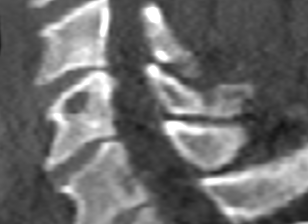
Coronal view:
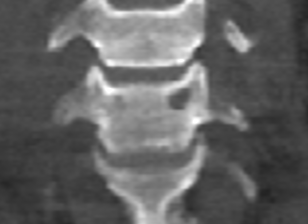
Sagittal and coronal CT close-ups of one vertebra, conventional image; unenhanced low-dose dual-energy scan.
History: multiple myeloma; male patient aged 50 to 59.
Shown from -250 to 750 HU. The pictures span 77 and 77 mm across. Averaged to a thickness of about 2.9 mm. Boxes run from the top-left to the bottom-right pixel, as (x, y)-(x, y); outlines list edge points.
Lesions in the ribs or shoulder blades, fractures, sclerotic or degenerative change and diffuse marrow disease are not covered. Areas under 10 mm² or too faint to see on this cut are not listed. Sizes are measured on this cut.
Region: cervical spine.
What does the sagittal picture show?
- Focal osteolytic lesion, 7 x 4 mm, at (65, 92)-(88, 113).
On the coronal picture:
- Focal osteolytic lesion, 6 x 4 mm, at (169, 88)-(189, 110).
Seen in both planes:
Sagittal (65, 92)-(88, 113) matches coronal (169, 88)-(189, 110); AP 6 mm, transverse 5 mm, craniocaudal 6 mm.